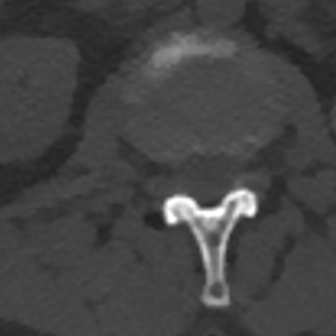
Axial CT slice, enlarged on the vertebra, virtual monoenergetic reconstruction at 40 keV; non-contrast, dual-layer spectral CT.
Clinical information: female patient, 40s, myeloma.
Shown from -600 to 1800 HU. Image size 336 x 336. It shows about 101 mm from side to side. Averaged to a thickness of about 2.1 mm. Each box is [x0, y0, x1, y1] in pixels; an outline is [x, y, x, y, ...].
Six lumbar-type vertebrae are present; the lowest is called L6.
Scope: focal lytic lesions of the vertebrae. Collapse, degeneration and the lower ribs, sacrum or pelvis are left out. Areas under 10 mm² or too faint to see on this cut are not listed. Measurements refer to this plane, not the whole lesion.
The slice lies in the lumbar spine.
The vertebra's cross-section is at [164, 188, 257, 304].
Spine lesions on this image:
No lytic lesion was outlined on this cut.